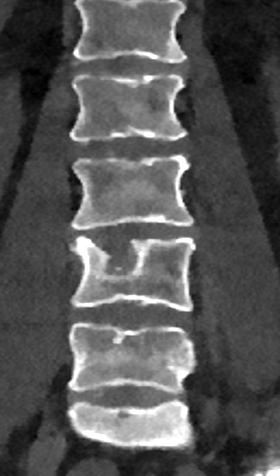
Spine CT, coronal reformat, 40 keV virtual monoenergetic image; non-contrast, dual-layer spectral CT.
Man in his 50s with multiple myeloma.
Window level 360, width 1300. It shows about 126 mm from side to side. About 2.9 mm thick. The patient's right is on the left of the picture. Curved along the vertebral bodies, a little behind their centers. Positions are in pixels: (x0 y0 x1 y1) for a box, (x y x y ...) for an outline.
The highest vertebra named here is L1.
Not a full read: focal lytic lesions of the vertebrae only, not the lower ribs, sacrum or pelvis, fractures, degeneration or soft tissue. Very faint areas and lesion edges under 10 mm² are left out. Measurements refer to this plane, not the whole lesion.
Vertebrae in view: L1 to L5.
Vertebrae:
L1: (74 0 186 62)
L2: (70 74 186 141)
L3: (72 156 192 228)
L4: (72 238 194 310)
L5: (68 322 194 393)
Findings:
Osteolytic lesion, 8 x 7 mm, at (147 96 164 112).
Total: one osteolytic lesion.